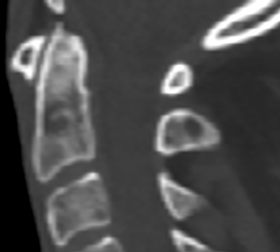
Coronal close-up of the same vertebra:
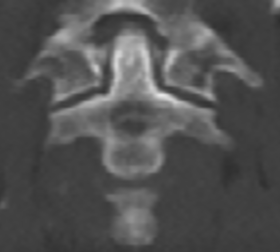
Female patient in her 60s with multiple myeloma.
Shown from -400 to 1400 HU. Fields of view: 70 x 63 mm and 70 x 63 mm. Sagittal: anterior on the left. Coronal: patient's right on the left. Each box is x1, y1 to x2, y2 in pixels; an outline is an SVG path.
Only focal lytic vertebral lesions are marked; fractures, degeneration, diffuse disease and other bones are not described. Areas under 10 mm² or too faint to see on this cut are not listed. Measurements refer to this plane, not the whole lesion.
Two enlarged CT reformats of a vertebra, sagittal then coronal, standard (polyenergetic) image; unenhanced low-dose dual-energy scan.
The pictures show the cervical spine.
The pictures are centered on C2. Also in view: C1, C3 and C4.
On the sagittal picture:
9 mm lytic lesion, at x1=44 y1=101 x2=66 y2=133.
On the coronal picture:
5 mm lytic lesion, at x1=49 y1=58 x2=63 y2=73.
12 mm lytic lesion, at x1=110 y1=101 x2=155 y2=133.
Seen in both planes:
The lesion at x1=44 y1=101 x2=66 y2=133 (sagittal) is the one at x1=110 y1=101 x2=155 y2=133 (coronal): 6 mm front to back, 11 mm side to side, 8 mm tall.